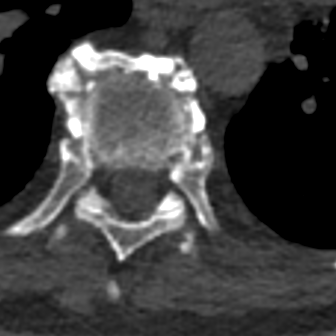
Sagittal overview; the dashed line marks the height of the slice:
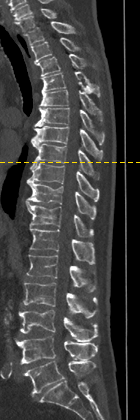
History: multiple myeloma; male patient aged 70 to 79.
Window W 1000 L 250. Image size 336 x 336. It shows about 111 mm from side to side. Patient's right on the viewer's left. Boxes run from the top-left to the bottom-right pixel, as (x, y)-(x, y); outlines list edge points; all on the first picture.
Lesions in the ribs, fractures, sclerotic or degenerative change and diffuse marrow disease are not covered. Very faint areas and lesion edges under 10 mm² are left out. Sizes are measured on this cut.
First image: axial CT slice, enlarged on the vertebra, conventional image; unenhanced low-dose dual-energy scan.
The slice cuts parts of T8 and T9.
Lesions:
No lytic lesion was outlined on this cut.